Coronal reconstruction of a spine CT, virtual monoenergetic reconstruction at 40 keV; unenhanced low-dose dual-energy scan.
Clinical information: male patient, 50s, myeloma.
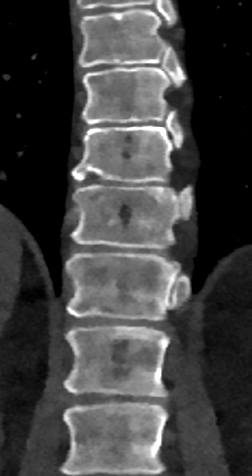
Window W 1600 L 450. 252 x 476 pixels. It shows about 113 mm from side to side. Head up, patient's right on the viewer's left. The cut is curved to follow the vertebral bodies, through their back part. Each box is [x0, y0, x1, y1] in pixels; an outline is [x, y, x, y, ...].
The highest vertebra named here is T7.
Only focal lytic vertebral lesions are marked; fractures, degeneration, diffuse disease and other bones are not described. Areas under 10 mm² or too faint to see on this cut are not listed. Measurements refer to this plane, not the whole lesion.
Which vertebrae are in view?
Vertebrae in view: T7 to L2.
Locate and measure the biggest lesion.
- Lytic lesion, 9 by 6 mm, at [118, 204, 130, 223].